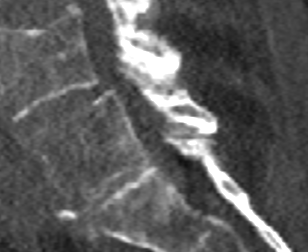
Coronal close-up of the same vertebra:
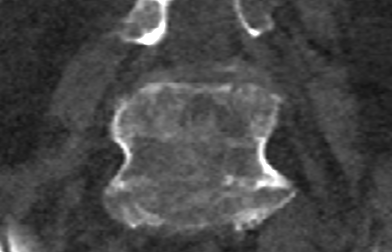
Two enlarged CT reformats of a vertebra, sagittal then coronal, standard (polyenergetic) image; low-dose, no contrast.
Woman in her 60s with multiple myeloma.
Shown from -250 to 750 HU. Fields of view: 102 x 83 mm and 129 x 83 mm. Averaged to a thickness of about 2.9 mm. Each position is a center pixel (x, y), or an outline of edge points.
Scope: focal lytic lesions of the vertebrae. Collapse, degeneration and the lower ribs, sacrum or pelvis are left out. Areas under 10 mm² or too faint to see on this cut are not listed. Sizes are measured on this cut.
Region: lumbar spine.
The pictures are centered on L5. Also in view: L3 and L4.
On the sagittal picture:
- 13 by 6 mm focal osteolytic lesion, in 2 parts (size of the first), center (46, 45) and center (70, 26); mean about 80 HU.
- 7 by 5 mm focal osteolytic lesion, at center (101, 133).
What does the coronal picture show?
9 by 8 mm focal osteolytic lesion, at center (201, 107); mean about 20 HU.
12 by 7 mm focal osteolytic lesion, at center (229, 123); mean about 30 HU.
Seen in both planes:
The lesion at center (101, 133) (sagittal) is the one at center (229, 123) (coronal): 6 mm front to back, 10 mm side to side, 9 mm tall.